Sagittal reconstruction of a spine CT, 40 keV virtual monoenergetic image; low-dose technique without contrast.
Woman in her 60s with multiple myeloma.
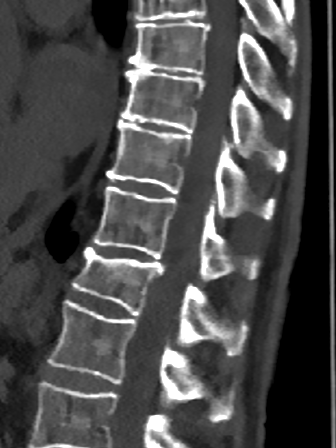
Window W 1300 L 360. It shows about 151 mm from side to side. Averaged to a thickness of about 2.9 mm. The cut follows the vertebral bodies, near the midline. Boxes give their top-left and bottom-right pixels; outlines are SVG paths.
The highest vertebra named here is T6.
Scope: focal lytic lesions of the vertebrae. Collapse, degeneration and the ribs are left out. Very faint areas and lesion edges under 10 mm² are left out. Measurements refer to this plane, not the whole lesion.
Levels shown: T6 to L2.
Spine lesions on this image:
[{"label": "osteolytic lesion", "size": "partly shown", "location": "x1=142 y1=0 x2=159 y2=15"},
{"label": "osteolytic lesion", "size": "12 x 9 mm", "location": "x1=151 y1=33 x2=171 y2=59"},
{"label": "osteolytic lesion", "size": "7 x 4 mm", "location": "x1=143 y1=99 x2=153 y2=113"},
{"label": "osteolytic lesion", "size": "11 x 7 mm", "location": "x1=104 y1=219 x2=127 y2=237"},
{"label": "osteolytic lesion", "size": "4 x 4 mm", "location": "x1=47 y1=434 x2=55 y2=442"}]